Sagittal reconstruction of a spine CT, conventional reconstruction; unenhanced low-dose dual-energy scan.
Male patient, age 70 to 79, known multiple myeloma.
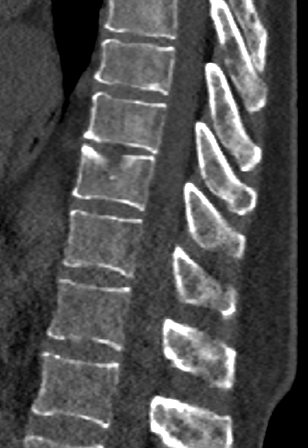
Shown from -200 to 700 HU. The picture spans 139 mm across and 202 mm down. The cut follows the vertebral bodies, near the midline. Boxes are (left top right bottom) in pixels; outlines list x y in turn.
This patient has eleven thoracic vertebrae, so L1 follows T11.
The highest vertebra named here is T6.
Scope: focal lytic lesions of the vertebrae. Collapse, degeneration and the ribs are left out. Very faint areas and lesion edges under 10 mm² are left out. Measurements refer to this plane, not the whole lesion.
The image shows T6 to L3.
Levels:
T6: (229 0 265 67)
T7: (105 0 265 111)
T8: (95 39 261 169)
T9: (84 93 254 213)
T10: (73 145 243 255)
T11: (64 210 235 316)
L1: (49 280 234 387)
L2: (32 353 231 447)
L3: (23 436 104 447)
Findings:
No focal lytic lesion is marked on this image.